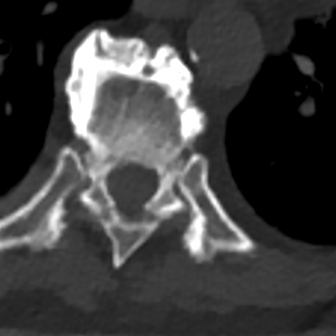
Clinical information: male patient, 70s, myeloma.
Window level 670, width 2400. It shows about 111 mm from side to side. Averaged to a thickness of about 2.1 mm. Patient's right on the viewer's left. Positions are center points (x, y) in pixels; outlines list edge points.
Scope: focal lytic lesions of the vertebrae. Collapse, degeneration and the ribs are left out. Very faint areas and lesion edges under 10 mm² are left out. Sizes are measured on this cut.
Spine CT, axial close-up, 40 keV virtual monoenergetic image; low-dose, no contrast.
The slice lies in the thoracic spine.
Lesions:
1.2 x 0.6 cm osteolytic lesion, at center (121, 90).
Summary: one osteolytic lesion.